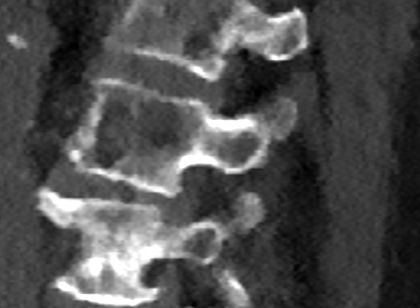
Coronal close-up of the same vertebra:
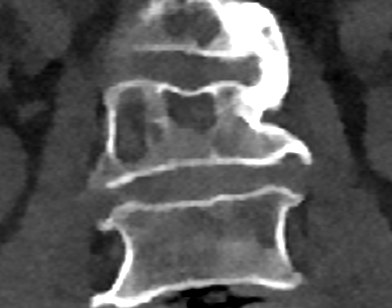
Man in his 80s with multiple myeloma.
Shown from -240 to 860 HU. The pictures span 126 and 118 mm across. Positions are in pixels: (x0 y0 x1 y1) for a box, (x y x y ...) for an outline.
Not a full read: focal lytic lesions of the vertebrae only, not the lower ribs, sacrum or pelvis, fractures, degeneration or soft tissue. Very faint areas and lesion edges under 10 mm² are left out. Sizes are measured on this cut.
Two enlarged CT reformats of a vertebra, sagittal then coronal, 40 keV virtual monoenergetic image; unenhanced low-dose dual-energy scan.
Lumbar spine.
The pictures are centered on L3. Also in view: L2, L4 and L5.
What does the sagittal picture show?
Focal lytic lesion, 19 mm, outline (222 9 230 13 218 21 217 30 210 35 211 52 207 52 200 59 184 55 183 43 190 31 194 27 204 26 210 12). 21 mm focal lytic lesion, seen as 2 separate areas, of which the first was measured, (94 99 131 167) and (138 114 183 151).
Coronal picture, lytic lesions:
17 mm focal lytic lesion, at (163 5 219 45). 20 mm focal lytic lesion, at (116 99 147 162). 17 mm focal lytic lesion, at (165 92 216 133). Focal lytic lesion, 11 mm, at (253 211 274 248).